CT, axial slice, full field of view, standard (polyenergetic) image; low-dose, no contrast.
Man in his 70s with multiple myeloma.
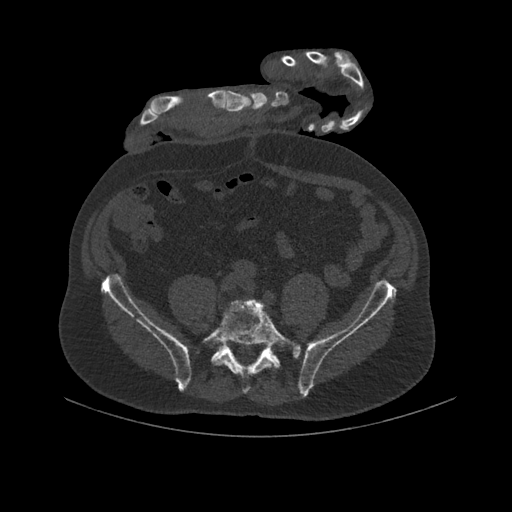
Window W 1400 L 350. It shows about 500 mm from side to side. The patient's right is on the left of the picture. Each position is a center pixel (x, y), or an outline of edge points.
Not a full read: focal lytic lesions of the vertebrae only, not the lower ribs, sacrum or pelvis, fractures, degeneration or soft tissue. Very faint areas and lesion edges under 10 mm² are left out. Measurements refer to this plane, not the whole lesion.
Lumbar spine.
This is L5.
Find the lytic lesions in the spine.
Osteolytic lesion, 27 mm, at center (246, 317); mean about 40 HU.
Total: one osteolytic lesion.